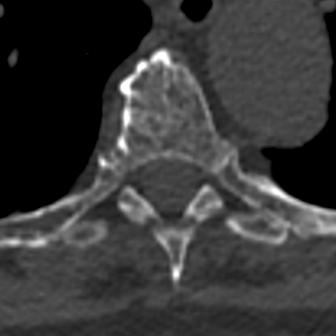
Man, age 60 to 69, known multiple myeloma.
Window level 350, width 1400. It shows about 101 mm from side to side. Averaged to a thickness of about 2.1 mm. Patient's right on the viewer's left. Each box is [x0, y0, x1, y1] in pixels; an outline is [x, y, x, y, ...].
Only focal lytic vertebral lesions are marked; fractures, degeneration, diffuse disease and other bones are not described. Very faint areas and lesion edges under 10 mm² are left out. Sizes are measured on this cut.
Spine CT, axial close-up, conventional reconstruction; non-contrast, dual-layer spectral CT.
Thoracic spine.
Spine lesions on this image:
7 x 4 mm lytic lesion, at [131, 130, 149, 145]. 5 x 3 mm lytic lesion, at [163, 135, 175, 148]. Lytic lesion, 7 x 4 mm, at [167, 85, 185, 106]. 7 x 3 mm lytic lesion, at [193, 99, 203, 122].
Total: four lytic lesions.